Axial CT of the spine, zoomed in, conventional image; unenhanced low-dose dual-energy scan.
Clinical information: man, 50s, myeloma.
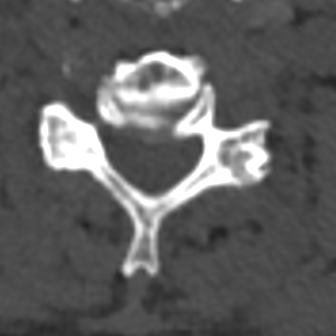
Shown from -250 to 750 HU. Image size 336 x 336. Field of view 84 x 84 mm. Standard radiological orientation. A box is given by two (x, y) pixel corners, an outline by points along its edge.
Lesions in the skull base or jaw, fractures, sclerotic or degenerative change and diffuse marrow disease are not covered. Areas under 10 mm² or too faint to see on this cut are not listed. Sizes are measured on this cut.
Region: cervical spine.
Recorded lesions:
Focal osteolytic lesion, 8 mm, at (139, 63)-(164, 89).
Total: one focal osteolytic lesion.